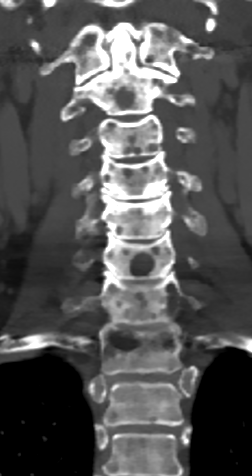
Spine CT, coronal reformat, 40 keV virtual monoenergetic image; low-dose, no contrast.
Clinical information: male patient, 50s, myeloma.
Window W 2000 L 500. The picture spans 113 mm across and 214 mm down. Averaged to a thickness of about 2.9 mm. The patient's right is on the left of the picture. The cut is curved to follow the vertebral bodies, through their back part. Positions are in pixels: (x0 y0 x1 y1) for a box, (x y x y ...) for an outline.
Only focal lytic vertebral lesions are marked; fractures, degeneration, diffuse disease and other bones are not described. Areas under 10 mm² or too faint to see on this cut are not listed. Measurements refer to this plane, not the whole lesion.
Vertebrae in view: C1 to T3.
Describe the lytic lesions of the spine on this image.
| Finding | Size | Location |
|---|---|---|
| focal lytic lesion | 1.2 x 0.9 cm | outline (123 87 135 94 132 105 127 108 120 108 117 104 117 100 110 93 112 90 119 90) |
| focal lytic lesion | 0.8 x 0.3 cm | (124 147 140 153) |
| focal lytic lesion | 0.4 x 0.3 cm | (147 143 155 150) |
| focal lytic lesion | 0.5 x 0.4 cm | (123 169 131 178) |
| focal lytic lesion | 1.2 x 1.0 cm | outline (139 253 148 254 153 260 153 266 147 274 134 275 130 272 130 263 134 256) |
| focal lytic lesion | 1.4 x 0.7 cm | outline (171 283 174 284 182 299 175 310 169 314 167 312 167 302 169 300 167 286) |
| focal lytic lesion | 1.8 x 1.2 cm | outline (111 331 121 331 123 334 129 334 133 338 139 340 139 344 128 351 115 348 113 357 108 357 105 360 104 349 109 342 108 334) |
| focal lytic lesion | 0.6 x 0.5 cm | (161 338 174 348) |
| focal lytic lesion | 0.6 x 0.4 cm | (106 463 118 471) |
| focal lytic lesion | 0.4 x 0.3 cm | (169 466 176 473) |